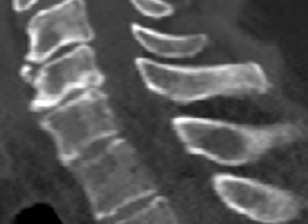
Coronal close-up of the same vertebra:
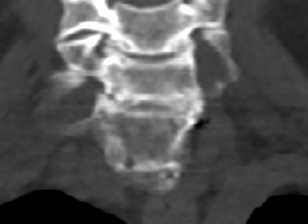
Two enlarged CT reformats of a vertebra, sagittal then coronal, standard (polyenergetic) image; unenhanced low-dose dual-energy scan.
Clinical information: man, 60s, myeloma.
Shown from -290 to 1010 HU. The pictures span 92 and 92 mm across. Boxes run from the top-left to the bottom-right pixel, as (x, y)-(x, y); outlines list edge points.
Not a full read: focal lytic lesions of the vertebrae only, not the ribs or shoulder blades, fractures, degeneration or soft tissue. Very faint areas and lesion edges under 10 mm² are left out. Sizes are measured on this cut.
The pictures show the cervical and thoracic spine.
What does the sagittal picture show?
Focal osteolytic lesion, 0.7 x 0.5 cm, at (38, 30)-(57, 50).
Focal osteolytic lesion, 1.1 x 0.8 cm, outline (71, 110) (78, 112) (78, 120) (87, 131) (87, 134) (77, 141) (70, 141) (62, 130) (54, 128) (55, 117); attenuation near 160 HU.
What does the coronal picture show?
Focal osteolytic lesion, 2.1 x 1.5 cm, outline (118, 114) (135, 122) (149, 123) (150, 134) (163, 134) (167, 137) (167, 149) (153, 157) (138, 153) (128, 168) (128, 151) (117, 131) (117, 125) (104, 121) (105, 118) (112, 118); attenuation near 150 HU.
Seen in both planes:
The lesion at (54, 110)-(87, 141) (sagittal) is the one at (104, 114)-(167, 168) (coronal): 10 mm front to back, 19 mm side to side, 16 mm tall.